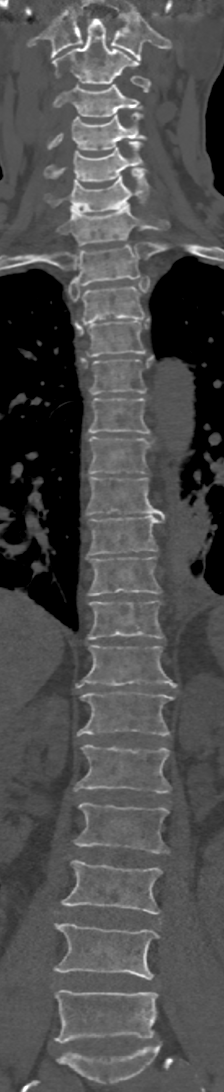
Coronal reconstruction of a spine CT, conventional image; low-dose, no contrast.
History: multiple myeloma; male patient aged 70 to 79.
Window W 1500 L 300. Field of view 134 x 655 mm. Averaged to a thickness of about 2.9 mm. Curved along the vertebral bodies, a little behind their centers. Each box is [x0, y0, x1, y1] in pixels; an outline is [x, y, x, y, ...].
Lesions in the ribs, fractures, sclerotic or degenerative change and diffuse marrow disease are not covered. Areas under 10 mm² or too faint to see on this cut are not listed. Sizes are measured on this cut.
The image shows C1 to L5.
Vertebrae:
C1: [28, 11, 170, 60]
C2: [52, 19, 151, 91]
C3: [54, 85, 140, 116]
C4: [47, 113, 145, 149]
C5: [44, 142, 142, 182]
C6: [44, 168, 150, 211]
C7: [57, 197, 168, 245]
T1: [75, 244, 139, 285]
T2: [82, 286, 144, 324]
T3: [86, 320, 145, 356]
T4: [89, 360, 146, 394]
T5: [88, 398, 149, 433]
T6: [88, 437, 150, 473]
T7: [86, 478, 161, 514]
T8: [88, 516, 158, 554]
T9: [88, 557, 160, 595]
T10: [88, 600, 163, 638]
T11: [75, 645, 176, 687]
T12: [77, 692, 172, 735]
L1: [73, 744, 170, 792]
L2: [74, 802, 168, 853]
L3: [61, 860, 162, 913]
L4: [54, 925, 158, 979]
L5: [54, 990, 157, 1042]
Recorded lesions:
| Finding | Size | Location |
|---|---|---|
| osteolytic lesion | 12 mm, attenuation near 90 HU | [90, 43, 103, 60] |
| osteolytic lesion | 6 mm | [73, 93, 79, 100] |
| osteolytic lesion | 4 mm | [109, 297, 114, 302] |
| osteolytic lesion | 7 mm | in 2 parts (size of the first), [129, 327, 134, 337] and [132, 341, 138, 348] |
| osteolytic lesion | 5 mm | [101, 365, 106, 372] |
| osteolytic lesion | 6 mm | [130, 379, 139, 387] |
| osteolytic lesion | 8 mm | [115, 416, 126, 426] |
| osteolytic lesion | 5 mm | [110, 481, 116, 488] |
| osteolytic lesion | 5 mm | [106, 542, 113, 550] |
| osteolytic lesion | 6 mm | [108, 583, 113, 590] |
| osteolytic lesion | 7 mm | [142, 570, 149, 580] |
| osteolytic lesion | 5 mm | [94, 627, 100, 634] |
| osteolytic lesion | 6 mm | [119, 605, 128, 614] |
| osteolytic lesion | 6 mm | [135, 608, 140, 616] |
| osteolytic lesion | 9 mm | [146, 755, 160, 764] |